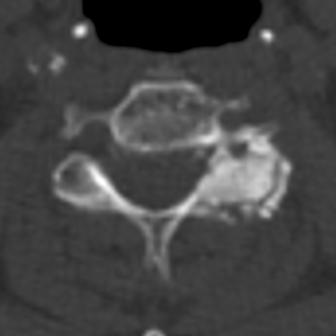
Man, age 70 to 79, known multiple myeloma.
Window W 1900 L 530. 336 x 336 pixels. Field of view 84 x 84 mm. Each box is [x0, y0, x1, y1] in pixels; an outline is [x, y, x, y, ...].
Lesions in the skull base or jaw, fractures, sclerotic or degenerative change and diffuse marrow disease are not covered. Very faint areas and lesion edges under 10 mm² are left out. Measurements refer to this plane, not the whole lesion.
Axial CT of the spine, zoomed in, conventional reconstruction; low-dose, no contrast.
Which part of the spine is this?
Region: cervical spine.
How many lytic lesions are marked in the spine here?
One osteolytic lesion.
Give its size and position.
Osteolytic lesion, 5 x 3 mm, at [158, 92, 176, 107].